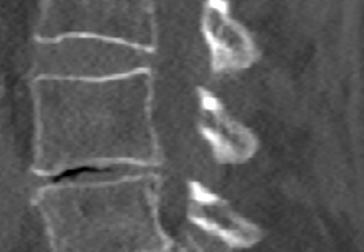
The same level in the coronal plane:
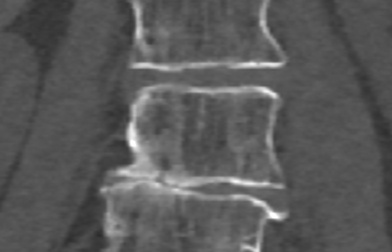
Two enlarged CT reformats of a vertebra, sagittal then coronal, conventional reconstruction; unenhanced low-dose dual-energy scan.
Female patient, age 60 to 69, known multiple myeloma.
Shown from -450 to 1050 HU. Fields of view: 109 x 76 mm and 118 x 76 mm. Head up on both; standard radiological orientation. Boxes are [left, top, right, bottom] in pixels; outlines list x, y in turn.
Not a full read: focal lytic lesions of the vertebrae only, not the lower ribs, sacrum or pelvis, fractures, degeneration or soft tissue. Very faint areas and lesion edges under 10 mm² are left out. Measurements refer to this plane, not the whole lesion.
Region: lumbar spine.
The pictures are centered on L3. Neighbors in view: L2 and L4.
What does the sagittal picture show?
Focal lytic lesion, 4 by 3 mm, at [60, 20, 72, 31].
Focal lytic lesion, 8 by 3 mm, at [110, 20, 130, 36].
Focal lytic lesion, 6 by 4 mm, at [44, 91, 59, 105].
Focal lytic lesion, 25 by 13 mm, at [106, 75, 149, 155].
Focal lytic lesion, 10 by 3 mm, seen as 2 separate areas, of which the first was measured, [136, 196, 153, 227] and [111, 190, 129, 199].
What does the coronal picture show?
Focal lytic lesion, partly visible, outline [149, 0, 181, 0, 182, 4, 164, 7, 160, 5, 155, 14, 155, 29, 150, 31, 143, 25, 143, 17, 150, 11, 146, 6].
Focal lytic lesion, 9 by 6 mm, at [152, 105, 173, 133].
Focal lytic lesion, 24 by 14 mm, outline [195, 93, 200, 96, 197, 102, 201, 114, 206, 111, 204, 107, 208, 98, 224, 102, 218, 104, 216, 109, 224, 111, 226, 115, 226, 148, 230, 153, 217, 160, 215, 169, 205, 163, 203, 169, 188, 170, 182, 161, 182, 132, 185, 128, 182, 96].
Focal lytic lesion, partly visible, seen as 3 separate areas, [160, 211, 206, 251], [120, 233, 135, 251] and [128, 207, 141, 219].
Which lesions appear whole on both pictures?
Sagittal [106, 75, 149, 155] matches coronal [182, 93, 230, 170]; AP 13 mm, transverse 14 mm, craniocaudal 24 mm.